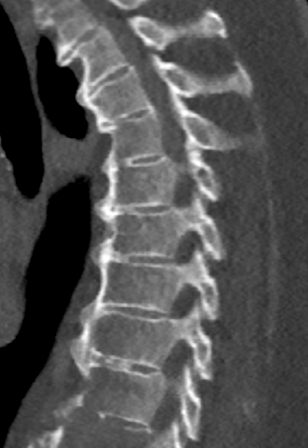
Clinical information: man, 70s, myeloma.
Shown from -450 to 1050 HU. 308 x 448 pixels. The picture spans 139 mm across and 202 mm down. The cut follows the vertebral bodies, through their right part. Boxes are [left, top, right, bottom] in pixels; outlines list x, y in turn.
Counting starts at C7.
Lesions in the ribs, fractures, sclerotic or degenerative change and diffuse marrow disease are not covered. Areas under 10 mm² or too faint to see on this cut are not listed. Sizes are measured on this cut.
Sagittal CT reformat of the spine, conventional reconstruction; low-dose, no contrast.
Vertebrae in view: C7 to T10.
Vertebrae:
C7: [31, 0, 48, 11]
T1: [36, 0, 145, 60]
T2: [60, 10, 226, 103]
T3: [84, 56, 251, 129]
T4: [101, 94, 234, 166]
T5: [101, 143, 219, 210]
T6: [101, 193, 221, 259]
T7: [89, 251, 219, 319]
T8: [71, 305, 210, 379]
T9: [68, 354, 202, 439]
T10: [42, 408, 182, 447]
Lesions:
10 mm focal osteolytic lesion, at [118, 167, 134, 184]. Focal osteolytic lesion, 19 mm, at [94, 315, 124, 355]. Focal osteolytic lesion, 19 mm, at [83, 368, 110, 406]. Focal osteolytic lesion, partly shown, outline [73, 422, 93, 422, 122, 428, 133, 434, 141, 434, 146, 444, 145, 447, 60, 447, 64, 441, 66, 427].
Summary: four focal osteolytic lesions.